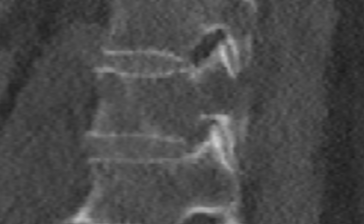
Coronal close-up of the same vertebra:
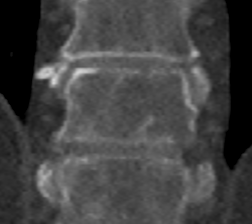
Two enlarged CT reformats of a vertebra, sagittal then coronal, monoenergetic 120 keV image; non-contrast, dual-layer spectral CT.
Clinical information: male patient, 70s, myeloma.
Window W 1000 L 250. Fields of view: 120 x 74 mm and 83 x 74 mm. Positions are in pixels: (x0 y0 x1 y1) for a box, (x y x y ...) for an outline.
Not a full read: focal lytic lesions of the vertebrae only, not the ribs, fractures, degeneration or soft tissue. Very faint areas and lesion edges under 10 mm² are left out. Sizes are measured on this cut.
The pictures show the thoracic spine.
Centered on T10. Neighbors in view: T9 and T11.
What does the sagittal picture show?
- 42 x 22 mm osteolytic lesion, outline (216 71 222 71 229 82 226 107 200 111 194 117 194 134 190 137 164 134 151 124 142 108 124 129 118 129 112 120 115 109 106 94 107 73 116 76 125 96 130 97 137 78 167 78 179 73 198 89).
- 10 x 8 mm osteolytic lesion, at (195 169 220 198).
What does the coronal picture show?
- 12 x 5 mm osteolytic lesion, at (99 12 113 49).
- 11 x 6 mm osteolytic lesion, at (77 77 101 109).
- 29 x 22 mm osteolytic lesion, outline (144 74 153 86 171 74 178 78 178 96 187 111 189 138 179 141 170 134 151 136 147 129 155 121 152 114 146 115 138 126 129 126 118 105 117 89 132 76).
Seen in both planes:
The lesion at (106 71 229 137) (sagittal) is the one at (117 74 190 141) (coronal): 41 mm front to back, 24 mm side to side, 22 mm tall.